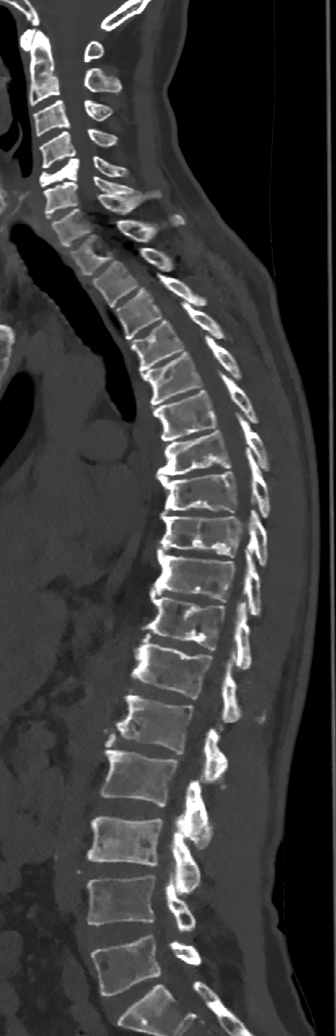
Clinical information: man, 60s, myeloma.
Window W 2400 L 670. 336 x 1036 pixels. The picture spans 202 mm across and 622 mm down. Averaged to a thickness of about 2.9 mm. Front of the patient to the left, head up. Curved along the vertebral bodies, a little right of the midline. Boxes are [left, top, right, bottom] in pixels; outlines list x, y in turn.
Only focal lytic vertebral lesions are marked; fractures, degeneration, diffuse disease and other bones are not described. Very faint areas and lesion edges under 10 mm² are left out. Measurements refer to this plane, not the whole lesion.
Spine CT, sagittal reformat, virtual monoenergetic reconstruction at 40 keV; unenhanced low-dose dual-energy scan.
Levels shown: C1 to L5.
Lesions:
[{"label": "focal lytic lesion", "size": "1.1 x 0.6 cm", "location": "[93, 242, 105, 255]"},
{"label": "focal lytic lesion", "size": "0.4 x 0.3 cm", "location": "[186, 486, 191, 492]"},
{"label": "focal lytic lesion", "size": "0.8 x 0.6 cm", "location": "[179, 535, 191, 544]"},
{"label": "focal lytic lesion", "size": "0.5 x 0.3 cm", "location": "[200, 523, 205, 530]"},
{"label": "focal lytic lesion", "size": "0.7 x 0.6 cm", "location": "[209, 582, 218, 592]"},
{"label": "focal lytic lesion", "size": "0.5 x 0.3 cm", "location": "[195, 624, 199, 631]"},
{"label": "focal lytic lesion", "size": "0.7 x 0.4 cm", "location": "[130, 721, 140, 729]"},
{"label": "focal lytic lesion", "size": "0.7 x 0.3 cm", "location": "[140, 841, 150, 846]"},
{"label": "focal lytic lesion", "size": "0.7 x 0.6 cm", "location": "[99, 959, 108, 970]"}]